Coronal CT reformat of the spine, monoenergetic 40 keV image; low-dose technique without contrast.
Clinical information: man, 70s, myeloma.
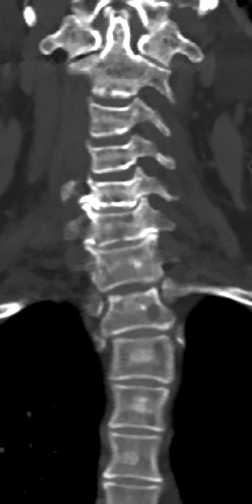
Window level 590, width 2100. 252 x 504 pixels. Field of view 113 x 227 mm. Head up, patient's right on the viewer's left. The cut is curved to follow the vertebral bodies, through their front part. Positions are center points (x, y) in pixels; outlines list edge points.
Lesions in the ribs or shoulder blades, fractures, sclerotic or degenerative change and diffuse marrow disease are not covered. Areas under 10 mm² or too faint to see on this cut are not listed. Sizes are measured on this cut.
Vertebrae in view: C1 to T5.
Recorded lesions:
8 x 6 mm focal osteolytic lesion, at center (153, 312).
Summary: one focal osteolytic lesion.